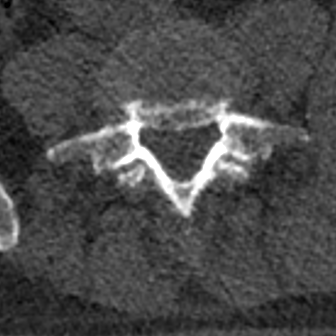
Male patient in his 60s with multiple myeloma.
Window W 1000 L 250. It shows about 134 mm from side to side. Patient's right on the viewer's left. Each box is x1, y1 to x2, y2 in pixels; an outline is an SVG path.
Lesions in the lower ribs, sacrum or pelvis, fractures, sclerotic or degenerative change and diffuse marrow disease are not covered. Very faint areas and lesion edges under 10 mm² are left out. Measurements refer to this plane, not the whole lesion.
Transverse CT image centered on the spine, standard (polyenergetic) image; low-dose, no contrast.
The slice lies in the lumbar spine.
Findings:
Lytic lesion, 9 x 4 mm, at x1=174 y1=111 x2=195 y2=122.
In all, one lytic lesion on this image.